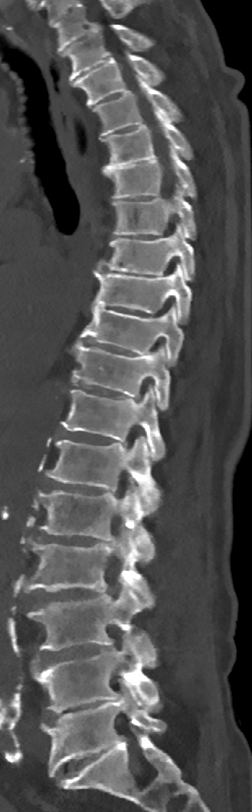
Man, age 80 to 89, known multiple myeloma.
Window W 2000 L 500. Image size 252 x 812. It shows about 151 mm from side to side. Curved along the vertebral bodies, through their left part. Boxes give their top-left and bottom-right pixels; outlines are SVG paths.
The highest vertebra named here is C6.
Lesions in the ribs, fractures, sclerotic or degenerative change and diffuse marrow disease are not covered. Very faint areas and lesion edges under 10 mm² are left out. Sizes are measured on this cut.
Spine CT, sagittal reformat, virtual monoenergetic reconstruction at 40 keV; low-dose, no contrast.
The image shows C6 to L5.
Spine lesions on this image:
| Finding | Size | Location |
|---|---|---|
| osteolytic lesion | 5 x 4 mm | x1=98 y1=85 x2=105 y2=92 |
| osteolytic lesion | 9 x 5 mm | x1=130 y1=209 x2=138 y2=223 |
| osteolytic lesion | 9 x 5 mm | x1=104 y1=365 x2=113 y2=378 |